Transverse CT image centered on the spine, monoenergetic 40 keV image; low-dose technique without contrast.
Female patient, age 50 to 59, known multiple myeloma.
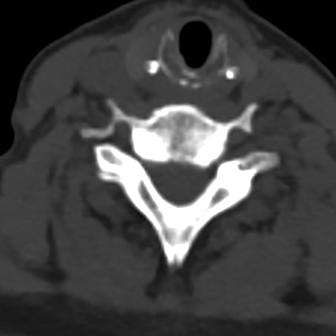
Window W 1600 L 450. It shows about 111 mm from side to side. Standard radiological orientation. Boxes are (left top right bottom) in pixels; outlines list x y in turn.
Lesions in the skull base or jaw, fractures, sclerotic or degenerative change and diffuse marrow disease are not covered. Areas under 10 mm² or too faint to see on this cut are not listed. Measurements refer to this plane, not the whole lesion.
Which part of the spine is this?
The slice lies in the cervical spine.
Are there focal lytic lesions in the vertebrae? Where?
No lytic lesion is recorded on this cut.